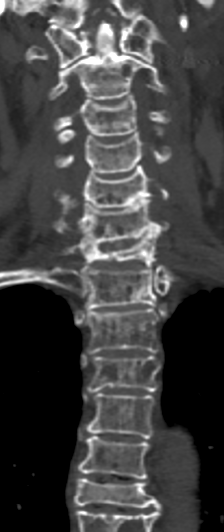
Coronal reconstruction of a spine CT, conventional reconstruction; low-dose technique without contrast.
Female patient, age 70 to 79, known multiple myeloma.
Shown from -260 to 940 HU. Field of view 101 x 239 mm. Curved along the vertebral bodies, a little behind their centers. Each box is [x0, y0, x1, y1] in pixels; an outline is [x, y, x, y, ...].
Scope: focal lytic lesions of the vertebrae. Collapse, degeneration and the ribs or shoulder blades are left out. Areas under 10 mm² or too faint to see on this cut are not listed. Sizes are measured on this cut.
Vertebrae in view: C1 to T7.
Lesions:
| Finding | Size | Location |
|---|---|---|
| osteolytic lesion | 0.7 x 0.6 cm | [130, 36, 142, 49] |
| osteolytic lesion | 0.5 x 0.3 cm | [122, 66, 129, 76] |
| osteolytic lesion | 0.8 x 0.4 cm | [98, 113, 115, 122] |
| osteolytic lesion | 1.1 x 0.5 cm | seen as 2 separate areas, of which the first was measured, [94, 216, 111, 236] and [115, 225, 123, 233] |
| osteolytic lesion | 0.4 x 0.3 cm | [100, 293, 108, 299] |
| osteolytic lesion | 0.5 x 0.4 cm | seen as 2 separate areas, of which the first was measured, [130, 331, 138, 342] and [143, 335, 153, 344] |
| osteolytic lesion | 0.9 x 0.7 cm | [100, 365, 116, 380] |
| osteolytic lesion | 1.1 x 0.6 cm | [137, 361, 155, 380] |
| osteolytic lesion | 0.6 x 0.3 cm | [96, 449, 103, 462] |
| osteolytic lesion | partly visible | seen as 2 separate areas, [117, 520, 144, 531] and [87, 520, 101, 531] |